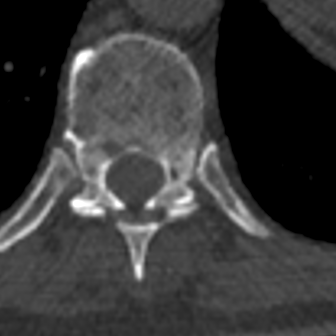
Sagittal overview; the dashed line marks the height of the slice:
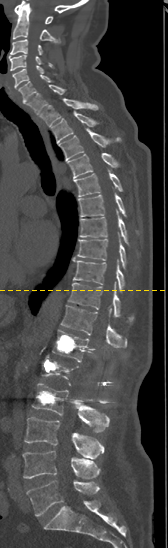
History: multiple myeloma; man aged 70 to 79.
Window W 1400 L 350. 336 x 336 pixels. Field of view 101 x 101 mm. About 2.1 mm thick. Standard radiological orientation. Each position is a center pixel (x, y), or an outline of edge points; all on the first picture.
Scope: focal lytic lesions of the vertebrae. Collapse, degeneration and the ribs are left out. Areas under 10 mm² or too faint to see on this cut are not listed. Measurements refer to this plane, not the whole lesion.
First image: axial CT slice, enlarged on the vertebra, conventional reconstruction; low-dose technique without contrast.
Levels in the slice: T9 and T10.
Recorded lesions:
Focal osteolytic lesion, 0.6 x 0.4 cm, at center (111, 146).